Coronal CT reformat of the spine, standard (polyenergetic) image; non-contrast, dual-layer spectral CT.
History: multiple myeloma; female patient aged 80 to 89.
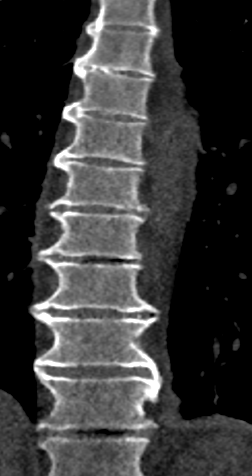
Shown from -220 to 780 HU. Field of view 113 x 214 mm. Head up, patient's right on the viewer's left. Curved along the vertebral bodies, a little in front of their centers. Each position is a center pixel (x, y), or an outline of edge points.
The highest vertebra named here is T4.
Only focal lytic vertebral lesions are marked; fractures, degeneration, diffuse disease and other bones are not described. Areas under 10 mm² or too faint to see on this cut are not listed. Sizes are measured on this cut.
Levels shown: T4 to L1.
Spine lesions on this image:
No lytic lesion is recorded on this cut.